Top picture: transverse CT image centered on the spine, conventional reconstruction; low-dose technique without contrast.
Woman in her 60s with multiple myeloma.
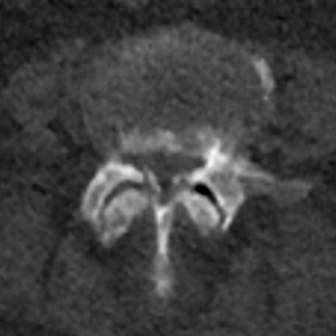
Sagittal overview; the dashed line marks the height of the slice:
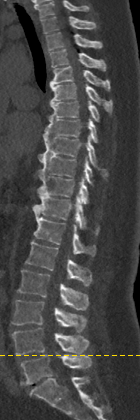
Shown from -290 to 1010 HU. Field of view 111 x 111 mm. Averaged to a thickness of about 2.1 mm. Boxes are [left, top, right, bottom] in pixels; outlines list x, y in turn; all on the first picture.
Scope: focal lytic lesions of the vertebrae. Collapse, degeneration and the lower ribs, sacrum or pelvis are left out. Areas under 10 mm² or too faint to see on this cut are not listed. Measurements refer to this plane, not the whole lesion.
Levels in the slice: L4 and L5.
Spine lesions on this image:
No lytic lesion was outlined on this cut.